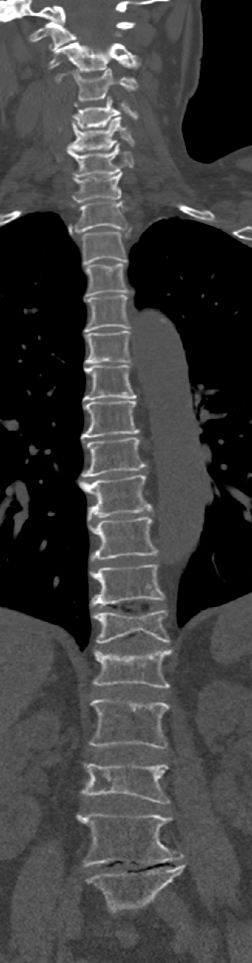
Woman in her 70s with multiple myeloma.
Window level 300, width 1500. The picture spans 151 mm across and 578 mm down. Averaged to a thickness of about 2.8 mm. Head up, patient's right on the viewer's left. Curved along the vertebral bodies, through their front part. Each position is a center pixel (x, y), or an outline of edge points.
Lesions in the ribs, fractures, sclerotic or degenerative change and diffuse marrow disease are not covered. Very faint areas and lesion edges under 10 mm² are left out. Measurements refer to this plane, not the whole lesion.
Coronal CT reformat of the spine, conventional image; low-dose technique without contrast.
Vertebrae in view: C1 to L5.
Findings:
Osteolytic lesion, 4 by 3 mm, at center (87, 62). 11 by 4 mm osteolytic lesion, at center (94, 138). 5 by 3 mm osteolytic lesion, at center (91, 210). 22 by 17 mm osteolytic lesion, outline (95, 368) (101, 368) (104, 370) (118, 369) (122, 374) (122, 381) (125, 389) (122, 389) (117, 393) (112, 393) (108, 389) (100, 388) (97, 391) (96, 395) (95, 389) (97, 382) (97, 373). Osteolytic lesion, 16 by 11 mm, at center (109, 416). 18 by 8 mm osteolytic lesion, at center (114, 487). 20 by 8 mm osteolytic lesion, at center (123, 503). 6 by 3 mm osteolytic lesion, at center (134, 527). Osteolytic lesion, 12 by 9 mm, at center (150, 673). Osteolytic lesion, 7 by 4 mm, at center (132, 716). Osteolytic lesion, 16 by 10 mm, at center (101, 779).
In all, eleven osteolytic lesions on this image. Largest: 22 by 17 mm.